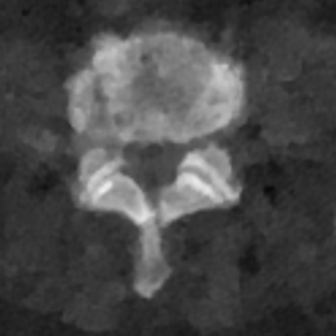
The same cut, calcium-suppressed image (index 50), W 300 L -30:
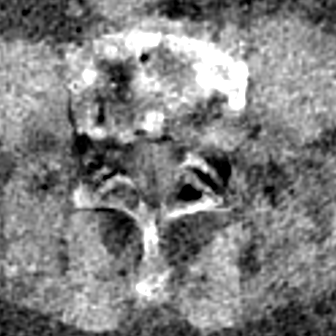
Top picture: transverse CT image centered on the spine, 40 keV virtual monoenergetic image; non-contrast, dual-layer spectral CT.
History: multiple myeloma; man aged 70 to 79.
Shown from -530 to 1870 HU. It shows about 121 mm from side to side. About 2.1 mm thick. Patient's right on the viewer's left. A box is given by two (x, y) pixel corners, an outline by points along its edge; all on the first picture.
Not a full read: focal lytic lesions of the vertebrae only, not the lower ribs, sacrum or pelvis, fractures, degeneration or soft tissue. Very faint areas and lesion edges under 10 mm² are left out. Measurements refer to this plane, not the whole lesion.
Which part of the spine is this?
Lumbar spine.
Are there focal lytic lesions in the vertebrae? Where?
No lytic lesion is recorded on this cut.